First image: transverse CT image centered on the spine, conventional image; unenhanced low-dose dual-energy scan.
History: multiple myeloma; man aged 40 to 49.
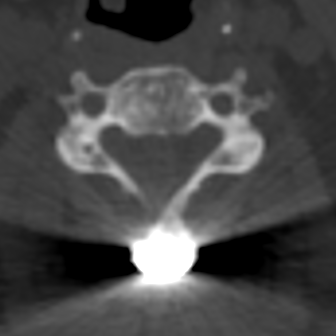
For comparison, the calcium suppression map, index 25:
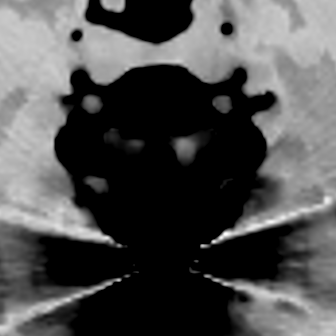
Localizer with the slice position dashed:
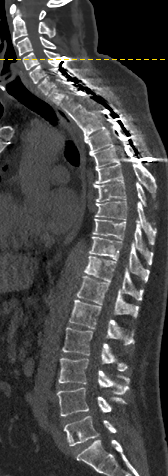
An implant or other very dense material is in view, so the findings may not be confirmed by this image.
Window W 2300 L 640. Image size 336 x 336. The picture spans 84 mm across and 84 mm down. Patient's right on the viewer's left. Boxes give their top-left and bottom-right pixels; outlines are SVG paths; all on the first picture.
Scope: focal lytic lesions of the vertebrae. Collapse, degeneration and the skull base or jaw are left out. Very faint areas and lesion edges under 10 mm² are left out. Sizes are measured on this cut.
Levels in the slice: C4 and C5.
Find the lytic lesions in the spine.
No lytic lesion was outlined on this cut.